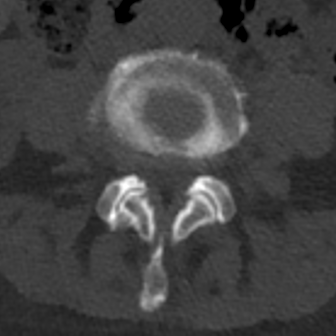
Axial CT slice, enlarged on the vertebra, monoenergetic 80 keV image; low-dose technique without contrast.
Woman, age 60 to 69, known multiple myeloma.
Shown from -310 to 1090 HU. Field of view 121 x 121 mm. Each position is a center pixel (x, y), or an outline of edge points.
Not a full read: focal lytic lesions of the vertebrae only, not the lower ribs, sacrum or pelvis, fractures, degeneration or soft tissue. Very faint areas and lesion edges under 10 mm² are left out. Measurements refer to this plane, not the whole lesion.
Lumbar spine.
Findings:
No focal lytic lesion is marked on this image.